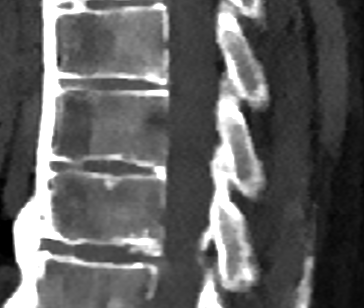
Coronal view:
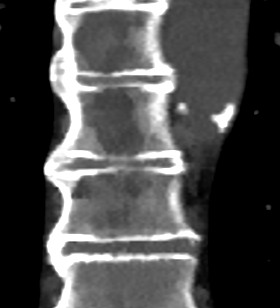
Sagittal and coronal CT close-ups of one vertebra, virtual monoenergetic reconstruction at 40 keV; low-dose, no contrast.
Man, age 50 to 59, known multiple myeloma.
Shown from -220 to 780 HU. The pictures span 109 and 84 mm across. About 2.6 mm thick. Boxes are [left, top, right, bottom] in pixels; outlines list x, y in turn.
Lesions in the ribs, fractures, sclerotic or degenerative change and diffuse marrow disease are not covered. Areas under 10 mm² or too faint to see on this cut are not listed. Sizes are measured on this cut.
The pictures show the thoracic spine.
Centered on T9. Neighbors in view: T7, T8, T10 and T11.
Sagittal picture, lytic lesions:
[{"label": "focal osteolytic lesion", "size": "19 by 16 mm", "location": "[57, 14, 112, 71]"},
{"label": "focal osteolytic lesion", "size": "18 by 11 mm", "location": "[54, 97, 91, 157]"}]
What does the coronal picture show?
[{"label": "focal osteolytic lesion", "size": "22 by 18 mm", "location": "outline [101, 11, 122, 11, 130, 19, 140, 14, 143, 21, 143, 25, 129, 28, 129, 43, 135, 50, 134, 61, 110, 72, 91, 69, 74, 47, 74, 34, 81, 26, 83, 15]"},
{"label": "focal osteolytic lesion", "size": "22 by 16 mm", "location": "[86, 87, 143, 154]"},
{"label": "focal osteolytic lesion", "size": "6 by 5 mm", "location": "[74, 180, 90, 198]"},
{"label": "focal osteolytic lesion", "size": "6 by 4 mm", "location": "[124, 180, 140, 196]"}]
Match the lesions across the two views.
Sagittal [57, 14, 112, 71] matches coronal [74, 11, 143, 72]; AP 17 mm, transverse 21 mm, craniocaudal 18 mm.
The lesion at [54, 97, 91, 157] (sagittal) is the one at [86, 87, 143, 154] (coronal): 11 mm front to back, 17 mm side to side, 20 mm tall.